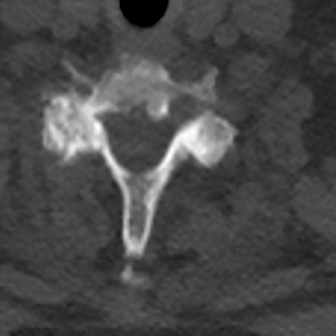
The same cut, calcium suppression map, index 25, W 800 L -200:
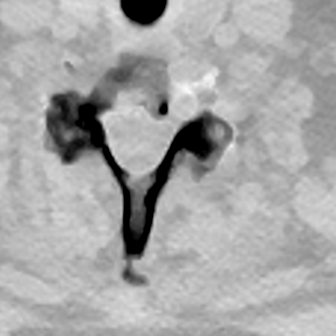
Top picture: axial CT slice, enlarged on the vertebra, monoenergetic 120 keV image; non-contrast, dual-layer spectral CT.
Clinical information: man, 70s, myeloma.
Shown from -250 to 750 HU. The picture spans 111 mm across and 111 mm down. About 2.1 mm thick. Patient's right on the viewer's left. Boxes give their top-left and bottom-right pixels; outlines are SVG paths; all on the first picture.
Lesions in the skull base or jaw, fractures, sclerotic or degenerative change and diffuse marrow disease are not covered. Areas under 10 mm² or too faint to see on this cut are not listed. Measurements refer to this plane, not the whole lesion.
Cervical spine.
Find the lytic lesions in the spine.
No lytic lesion was outlined on this cut.